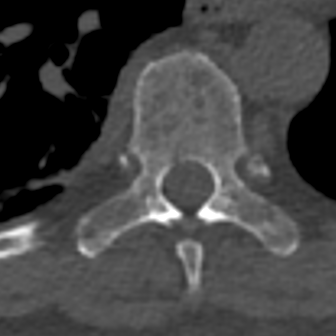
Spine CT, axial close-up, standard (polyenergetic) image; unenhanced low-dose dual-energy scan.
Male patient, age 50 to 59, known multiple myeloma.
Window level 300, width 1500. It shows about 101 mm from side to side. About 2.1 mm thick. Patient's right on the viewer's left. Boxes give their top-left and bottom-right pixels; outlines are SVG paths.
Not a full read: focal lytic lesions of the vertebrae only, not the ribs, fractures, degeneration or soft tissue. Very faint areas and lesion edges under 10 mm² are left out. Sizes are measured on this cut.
Region: thoracic spine.
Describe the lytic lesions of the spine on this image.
| Label | Size on this cut | Position |
|---|---|---|
| focal lytic lesion | 4 x 3 mm | x1=156 y1=92 x2=168 y2=104 |
| focal lytic lesion | 6 x 4 mm | x1=163 y1=115 x2=175 y2=135 |
| focal lytic lesion | 7 x 5 mm | x1=187 y1=69 x2=209 y2=87 |
| focal lytic lesion | 6 x 3 mm | x1=218 y1=97 x2=227 y2=117 |